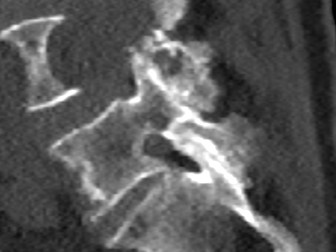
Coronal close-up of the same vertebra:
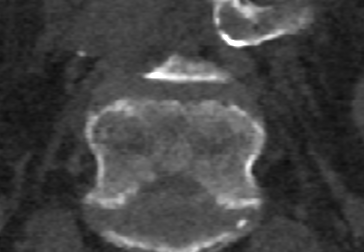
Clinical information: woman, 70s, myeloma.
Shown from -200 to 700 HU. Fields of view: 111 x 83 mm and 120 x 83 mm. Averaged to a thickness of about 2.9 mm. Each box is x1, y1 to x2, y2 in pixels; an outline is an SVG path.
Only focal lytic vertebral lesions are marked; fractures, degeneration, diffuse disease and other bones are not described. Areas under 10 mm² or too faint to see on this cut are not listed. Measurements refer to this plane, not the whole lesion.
Spine CT, one level in sagittal and coronal reformats, conventional reconstruction; unenhanced low-dose dual-energy scan.
Region: lumbar spine.
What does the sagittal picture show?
25 x 14 mm focal lytic lesion, outline M65 23L70 28L61 39L60 45L76 66L96 71L103 77L102 87L85 89L66 86L53 75L49 66V59L52 55L49 50V35L57 26Z.
5 x 4 mm focal lytic lesion, at x1=167 y1=59 x2=181 y2=73.
12 x 5 mm focal lytic lesion, at x1=97 y1=140 x2=131 y2=155.
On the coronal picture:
- 16 x 5 mm focal lytic lesion, at x1=107 y1=138 x2=155 y2=154.
- 19 x 8 mm focal lytic lesion, at x1=142 y1=170 x2=200 y2=195.
- 8 x 6 mm focal lytic lesion, at x1=163 y1=117 x2=182 y2=138.
- 19 x 5 mm focal lytic lesion, at x1=189 y1=140 x2=247 y2=154.
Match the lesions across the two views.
The lesion at x1=97 y1=140 x2=131 y2=155 (sagittal) is the one at x1=107 y1=138 x2=155 y2=154 (coronal): 11 mm front to back, 16 mm side to side, 5 mm tall.